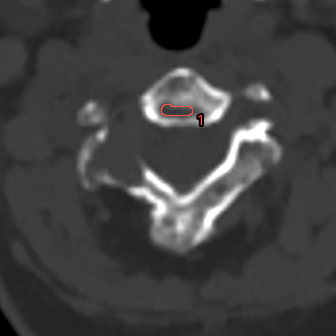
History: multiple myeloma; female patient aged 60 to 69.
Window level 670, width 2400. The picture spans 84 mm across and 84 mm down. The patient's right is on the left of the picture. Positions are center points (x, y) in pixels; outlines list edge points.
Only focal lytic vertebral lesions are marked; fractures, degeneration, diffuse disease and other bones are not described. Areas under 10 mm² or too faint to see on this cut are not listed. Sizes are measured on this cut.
Axial CT slice, enlarged on the vertebra, 40 keV virtual monoenergetic image; low-dose, no contrast.
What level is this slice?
Level: C2.
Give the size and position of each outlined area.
1. Lytic lesion, 7 by 2 mm, at center (176, 109).